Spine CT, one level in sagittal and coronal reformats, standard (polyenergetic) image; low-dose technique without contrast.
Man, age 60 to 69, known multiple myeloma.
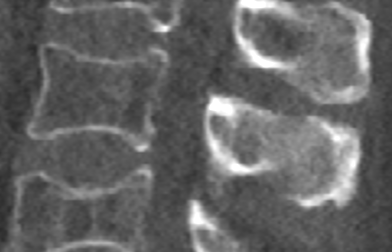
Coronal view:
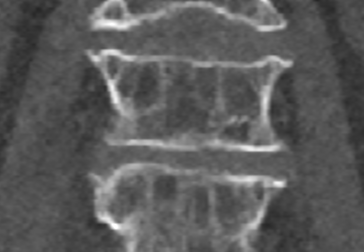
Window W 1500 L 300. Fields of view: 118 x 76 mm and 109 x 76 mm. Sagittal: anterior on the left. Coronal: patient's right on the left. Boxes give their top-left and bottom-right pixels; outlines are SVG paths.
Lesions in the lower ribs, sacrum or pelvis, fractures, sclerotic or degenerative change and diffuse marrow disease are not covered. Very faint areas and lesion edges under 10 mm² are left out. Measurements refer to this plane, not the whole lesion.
Lumbar spine.
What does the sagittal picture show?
10 x 6 mm focal osteolytic lesion, at x1=268 y1=26 x2=298 y2=49. 24 x 14 mm focal osteolytic lesion, seen as 2 separate areas, of which the first was measured, x1=46 y1=50 x2=94 y2=125 and x1=124 y1=68 x2=150 y2=131. Focal osteolytic lesion, partly visible, seen as 3 separate areas, x1=18 y1=178 x2=56 y2=251, x1=64 y1=200 x2=91 y2=239 and outline M110 196L117 199L112 219L127 231L126 240L116 235H107L99 228V219L105 214V204Z.
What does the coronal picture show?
Focal osteolytic lesion, partly visible, at x1=128 y1=0 x2=146 y2=12. Focal osteolytic lesion, 13 x 10 mm, at x1=118 y1=66 x2=159 y2=106. Focal osteolytic lesion, 21 x 13 mm, seen as 3 separate areas, of which the first was measured, x1=166 y1=67 x2=211 y2=134, x1=228 y1=74 x2=256 y2=116 and x1=225 y1=122 x2=246 y2=140. 7 x 6 mm focal osteolytic lesion, at x1=156 y1=176 x2=175 y2=198. Focal osteolytic lesion, 10 x 8 mm, seen as 2 separate areas, of which the first was measured, x1=215 y1=185 x2=240 y2=216 and x1=195 y1=187 x2=210 y2=222.